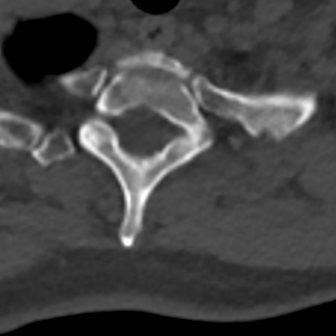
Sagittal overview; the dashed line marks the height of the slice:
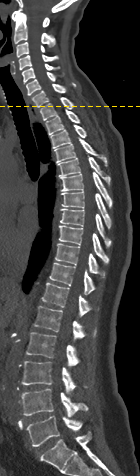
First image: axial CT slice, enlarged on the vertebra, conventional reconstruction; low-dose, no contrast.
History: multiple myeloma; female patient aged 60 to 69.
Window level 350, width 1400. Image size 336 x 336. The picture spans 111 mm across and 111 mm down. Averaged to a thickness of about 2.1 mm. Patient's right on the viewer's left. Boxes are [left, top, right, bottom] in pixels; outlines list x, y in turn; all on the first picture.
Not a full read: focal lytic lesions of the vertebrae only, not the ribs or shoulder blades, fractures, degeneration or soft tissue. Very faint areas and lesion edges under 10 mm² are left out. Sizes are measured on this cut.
Levels in the slice: C7, T1 and T2.
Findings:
No lytic lesion is recorded on this cut.